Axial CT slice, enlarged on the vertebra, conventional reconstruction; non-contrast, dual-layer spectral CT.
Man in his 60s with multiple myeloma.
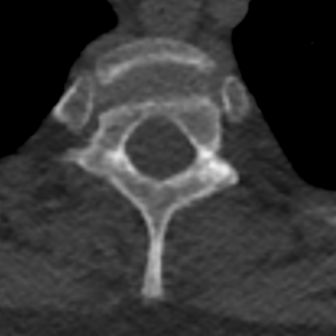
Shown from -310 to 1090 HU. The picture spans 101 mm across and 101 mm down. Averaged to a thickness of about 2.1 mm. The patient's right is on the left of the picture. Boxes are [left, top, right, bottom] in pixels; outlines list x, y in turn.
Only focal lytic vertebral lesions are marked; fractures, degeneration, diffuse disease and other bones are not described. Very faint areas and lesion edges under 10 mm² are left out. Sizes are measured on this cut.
Thoracic spine.
The slice cuts parts of T1 and T2.
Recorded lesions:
No focal lytic lesion is marked on this image.